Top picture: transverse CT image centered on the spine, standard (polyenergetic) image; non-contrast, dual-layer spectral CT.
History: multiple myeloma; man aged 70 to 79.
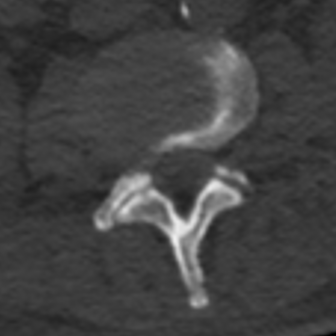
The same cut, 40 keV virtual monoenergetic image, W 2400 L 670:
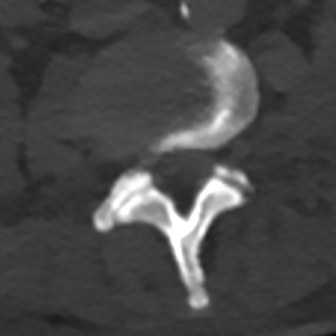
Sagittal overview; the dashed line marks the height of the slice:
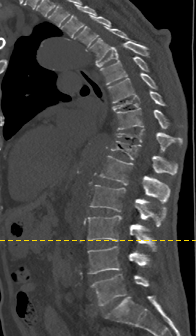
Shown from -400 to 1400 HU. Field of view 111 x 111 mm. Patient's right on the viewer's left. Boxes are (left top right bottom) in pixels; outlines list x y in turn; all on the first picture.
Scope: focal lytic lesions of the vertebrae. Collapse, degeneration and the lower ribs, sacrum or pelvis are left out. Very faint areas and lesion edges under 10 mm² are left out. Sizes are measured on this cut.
The slice cuts parts of L3 and L4.
Lesions:
No lytic lesion is recorded on this cut.